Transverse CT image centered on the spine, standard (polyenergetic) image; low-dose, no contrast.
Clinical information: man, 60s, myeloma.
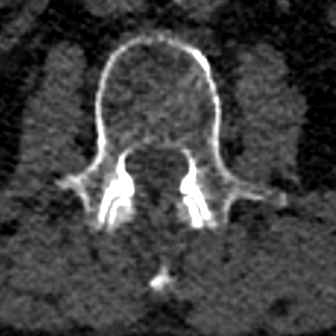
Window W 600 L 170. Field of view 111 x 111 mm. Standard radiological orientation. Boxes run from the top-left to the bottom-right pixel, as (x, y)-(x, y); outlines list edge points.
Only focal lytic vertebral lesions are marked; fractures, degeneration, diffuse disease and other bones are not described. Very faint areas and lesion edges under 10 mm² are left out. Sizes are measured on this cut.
Lumbar spine.
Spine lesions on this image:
[{"label": "focal lytic lesion", "size": "11 x 8 mm", "location": "(104, 100)-(130, 125)", "density": "mean about -20 HU"},
{"label": "focal lytic lesion", "size": "14 x 8 mm", "location": "(147, 59)-(188, 84)", "density": "mean about 10 HU"},
{"label": "focal lytic lesion", "size": "8 x 4 mm", "location": "(199, 101)-(212, 125)"}]